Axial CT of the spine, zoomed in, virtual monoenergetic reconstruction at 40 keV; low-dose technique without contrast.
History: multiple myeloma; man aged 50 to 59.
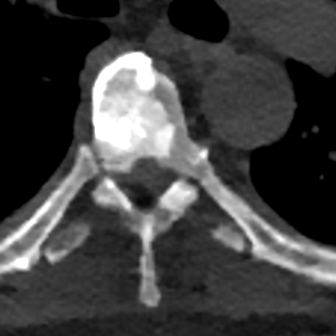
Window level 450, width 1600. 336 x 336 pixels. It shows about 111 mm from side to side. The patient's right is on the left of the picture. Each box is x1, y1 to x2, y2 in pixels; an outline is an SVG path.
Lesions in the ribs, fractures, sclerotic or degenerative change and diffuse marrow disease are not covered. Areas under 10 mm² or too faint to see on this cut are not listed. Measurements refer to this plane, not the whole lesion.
Thoracic spine.
The vertebra's cross-section is at x1=92 y1=52 x2=195 y2=305.
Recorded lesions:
No lytic lesion is recorded on this cut.